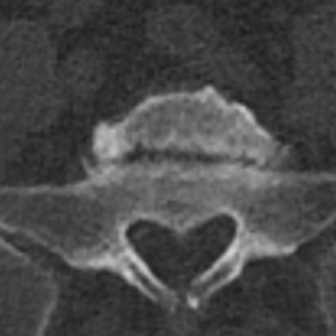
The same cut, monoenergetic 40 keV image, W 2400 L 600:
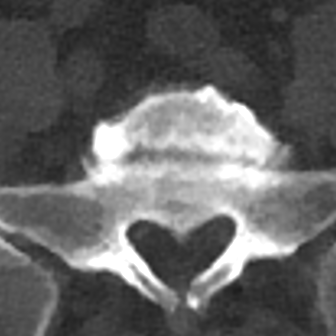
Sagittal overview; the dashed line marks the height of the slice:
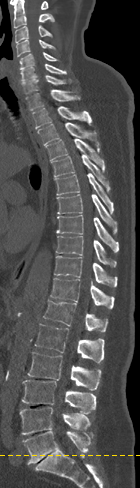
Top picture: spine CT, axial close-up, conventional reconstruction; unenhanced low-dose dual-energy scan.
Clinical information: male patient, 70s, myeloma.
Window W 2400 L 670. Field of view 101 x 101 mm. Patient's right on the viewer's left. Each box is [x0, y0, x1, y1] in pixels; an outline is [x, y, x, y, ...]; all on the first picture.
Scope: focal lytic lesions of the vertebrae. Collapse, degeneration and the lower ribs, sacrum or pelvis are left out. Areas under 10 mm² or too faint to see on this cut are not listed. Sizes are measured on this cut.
This is L5.
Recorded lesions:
No focal lytic lesion is marked on this image.